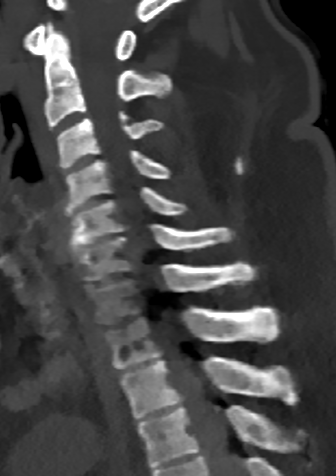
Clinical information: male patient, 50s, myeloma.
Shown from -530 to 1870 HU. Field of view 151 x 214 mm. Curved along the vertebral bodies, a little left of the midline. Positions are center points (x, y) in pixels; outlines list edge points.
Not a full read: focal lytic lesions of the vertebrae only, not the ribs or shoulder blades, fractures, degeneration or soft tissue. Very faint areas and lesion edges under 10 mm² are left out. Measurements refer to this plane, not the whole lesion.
Sagittal CT reformat of the spine, 40 keV virtual monoenergetic image; low-dose, no contrast.
Levels shown: C1 to T4.
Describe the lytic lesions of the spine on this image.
| Label | Size on this cut | Position |
|---|---|---|
| lytic lesion | 7 mm | in 2 parts (size of the first), center (124, 352) and center (136, 344) |
| lytic lesion | 5 mm | center (161, 435) |